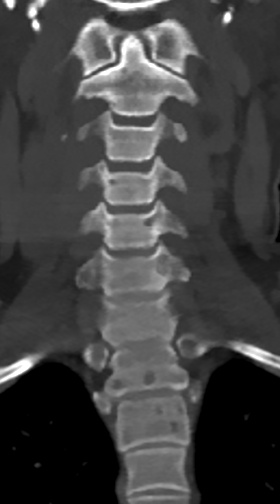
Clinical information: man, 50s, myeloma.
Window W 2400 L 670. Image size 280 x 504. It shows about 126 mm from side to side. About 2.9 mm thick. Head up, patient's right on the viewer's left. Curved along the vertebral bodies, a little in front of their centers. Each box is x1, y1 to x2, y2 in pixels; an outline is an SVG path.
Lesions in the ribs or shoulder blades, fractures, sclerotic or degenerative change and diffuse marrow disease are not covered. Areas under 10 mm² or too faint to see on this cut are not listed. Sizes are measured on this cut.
Spine CT, coronal reformat, virtual monoenergetic reconstruction at 40 keV; low-dose technique without contrast.
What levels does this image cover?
The image shows C1 to T4.
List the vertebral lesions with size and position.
- Focal lytic lesion, 5 by 3 mm, at x1=144 y1=218 x2=153 y2=226.
- Focal lytic lesion, 6 by 5 mm, at x1=144 y1=372 x2=154 y2=383.
- Focal lytic lesion, 5 by 3 mm, at x1=171 y1=422 x2=177 y2=431.